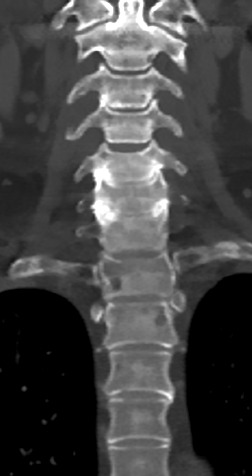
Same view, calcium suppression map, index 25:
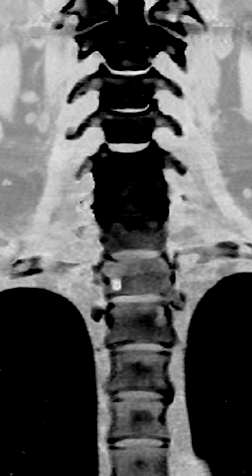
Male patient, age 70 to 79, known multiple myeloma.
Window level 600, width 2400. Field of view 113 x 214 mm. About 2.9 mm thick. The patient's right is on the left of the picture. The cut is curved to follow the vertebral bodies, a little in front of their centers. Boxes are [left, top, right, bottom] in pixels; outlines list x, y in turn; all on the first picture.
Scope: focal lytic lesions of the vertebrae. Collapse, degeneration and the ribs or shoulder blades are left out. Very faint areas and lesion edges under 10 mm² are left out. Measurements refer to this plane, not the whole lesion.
First image: coronal CT reformat of the spine, monoenergetic 40 keV image; non-contrast, dual-layer spectral CT.
Vertebrae in view: C1 to T5.
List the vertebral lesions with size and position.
Focal lytic lesion, 0.6 x 0.4 cm, at [111, 278, 120, 289]. Focal lytic lesion, 0.7 x 0.4 cm, at [156, 311, 165, 325].
Summary: two focal lytic lesions.